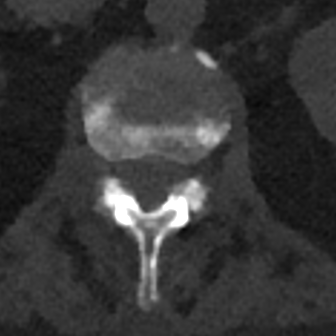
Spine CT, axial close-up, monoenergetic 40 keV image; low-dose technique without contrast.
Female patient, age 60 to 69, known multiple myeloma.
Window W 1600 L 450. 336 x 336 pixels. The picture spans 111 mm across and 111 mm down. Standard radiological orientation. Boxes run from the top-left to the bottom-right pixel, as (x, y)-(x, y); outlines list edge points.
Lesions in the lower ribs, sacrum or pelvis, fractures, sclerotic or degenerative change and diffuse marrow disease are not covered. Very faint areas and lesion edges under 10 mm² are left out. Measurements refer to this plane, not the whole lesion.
Region: lumbar spine.
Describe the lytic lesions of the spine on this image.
No lytic lesion is recorded on this cut.